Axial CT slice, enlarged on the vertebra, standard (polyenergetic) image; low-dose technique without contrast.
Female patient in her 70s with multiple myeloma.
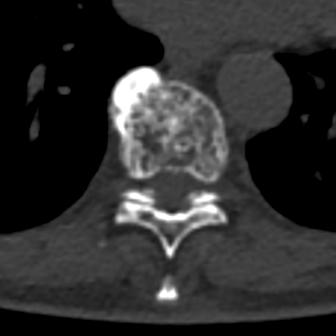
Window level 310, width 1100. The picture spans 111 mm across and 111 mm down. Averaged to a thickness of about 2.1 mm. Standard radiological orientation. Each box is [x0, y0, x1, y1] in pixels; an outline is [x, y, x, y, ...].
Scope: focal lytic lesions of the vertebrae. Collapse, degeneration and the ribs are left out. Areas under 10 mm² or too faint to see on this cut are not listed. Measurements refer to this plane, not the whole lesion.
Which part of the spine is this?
Region: thoracic spine.
The vertebra's cross-section is at [113, 69, 227, 256].
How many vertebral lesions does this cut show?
Two focal lytic lesions.
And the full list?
13 x 7 mm focal lytic lesion, outline [155, 131, 161, 132, 156, 140, 162, 149, 152, 154, 143, 167, 142, 157, 148, 150, 143, 147, 140, 137].
10 x 5 mm focal lytic lesion, in 2 parts (size of the first), [169, 149, 196, 165] and [202, 131, 214, 152].